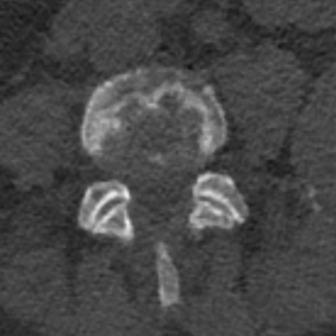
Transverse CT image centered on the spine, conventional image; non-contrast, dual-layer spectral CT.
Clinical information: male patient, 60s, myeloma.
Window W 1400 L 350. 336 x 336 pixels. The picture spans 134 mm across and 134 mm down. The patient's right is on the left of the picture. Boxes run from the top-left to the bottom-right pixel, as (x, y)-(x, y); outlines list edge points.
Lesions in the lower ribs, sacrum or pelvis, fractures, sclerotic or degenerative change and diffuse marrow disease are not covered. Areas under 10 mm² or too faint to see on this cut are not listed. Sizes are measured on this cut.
Region: lumbar spine.
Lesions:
No focal lytic lesion is marked on this image.